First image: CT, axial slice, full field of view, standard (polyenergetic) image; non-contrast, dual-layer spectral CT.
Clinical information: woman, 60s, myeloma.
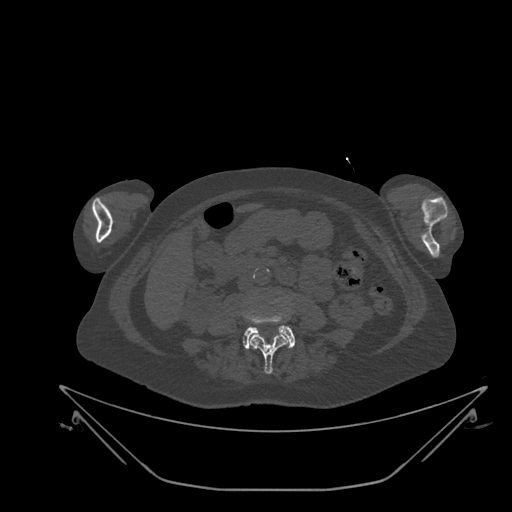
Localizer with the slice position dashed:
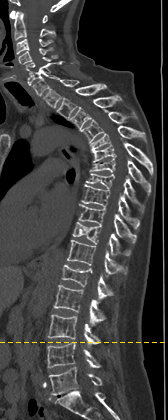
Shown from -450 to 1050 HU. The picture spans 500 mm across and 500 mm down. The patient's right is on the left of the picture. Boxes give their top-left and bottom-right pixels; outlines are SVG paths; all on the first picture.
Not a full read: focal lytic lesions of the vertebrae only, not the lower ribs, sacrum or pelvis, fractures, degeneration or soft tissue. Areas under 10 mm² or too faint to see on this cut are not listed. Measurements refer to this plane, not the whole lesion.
The slice cuts parts of L3 and L4.
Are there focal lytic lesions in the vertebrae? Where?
No lytic lesion was outlined on this cut.